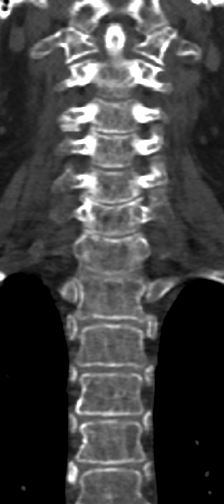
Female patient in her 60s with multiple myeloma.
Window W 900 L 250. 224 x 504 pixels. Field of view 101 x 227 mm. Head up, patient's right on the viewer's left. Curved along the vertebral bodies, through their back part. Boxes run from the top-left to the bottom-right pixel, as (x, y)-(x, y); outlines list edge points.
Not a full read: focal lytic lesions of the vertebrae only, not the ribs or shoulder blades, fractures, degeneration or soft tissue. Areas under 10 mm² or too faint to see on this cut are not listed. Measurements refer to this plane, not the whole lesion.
Spine CT, coronal reformat, conventional reconstruction; non-contrast, dual-layer spectral CT.
Vertebrae in view: C1 to T5.
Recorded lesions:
[{"label": "focal lytic lesion", "size": "0.5 x 0.4 cm", "location": "(119, 246)-(127, 256)"},
{"label": "focal lytic lesion", "size": "0.6 x 0.2 cm", "location": "(126, 285)-(137, 290)"},
{"label": "focal lytic lesion", "size": "1.1 x 0.4 cm", "location": "(126, 426)-(135, 450)"},
{"label": "focal lytic lesion", "size": "partly shown", "location": "(81, 485)-(95, 503)"}]